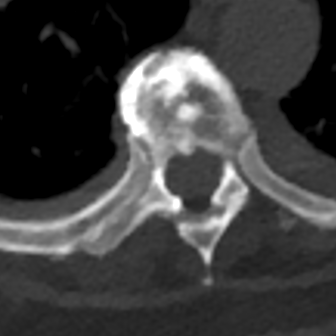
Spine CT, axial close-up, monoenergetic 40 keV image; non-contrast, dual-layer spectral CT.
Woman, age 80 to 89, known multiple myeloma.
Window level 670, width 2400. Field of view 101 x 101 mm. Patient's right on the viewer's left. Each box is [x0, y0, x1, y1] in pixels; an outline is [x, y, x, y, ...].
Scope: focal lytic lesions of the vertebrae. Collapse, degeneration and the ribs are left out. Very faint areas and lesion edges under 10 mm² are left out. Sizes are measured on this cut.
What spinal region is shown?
Thoracic spine.
Levels in the slice: T5 and T6.
T6 lies at [87, 53, 292, 255].
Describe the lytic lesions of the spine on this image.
No lytic lesion was outlined on this cut.